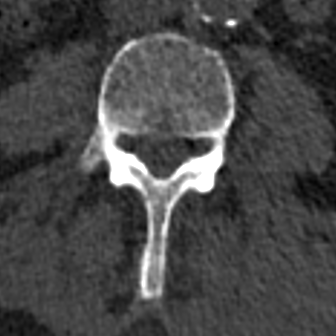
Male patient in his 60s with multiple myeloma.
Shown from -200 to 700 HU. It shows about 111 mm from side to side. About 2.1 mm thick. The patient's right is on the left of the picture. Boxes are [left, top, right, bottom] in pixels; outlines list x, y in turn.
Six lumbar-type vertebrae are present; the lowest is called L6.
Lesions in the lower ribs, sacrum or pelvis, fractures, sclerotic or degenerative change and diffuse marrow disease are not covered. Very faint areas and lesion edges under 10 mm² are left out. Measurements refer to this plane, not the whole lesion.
Transverse CT image centered on the spine, standard (polyenergetic) image; low-dose, no contrast.
Region: lumbar spine.
This is L4.
The vertebra's cross-section is at [81, 33, 233, 297].
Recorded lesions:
No lytic lesion is recorded on this cut.